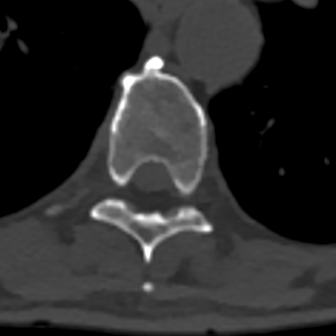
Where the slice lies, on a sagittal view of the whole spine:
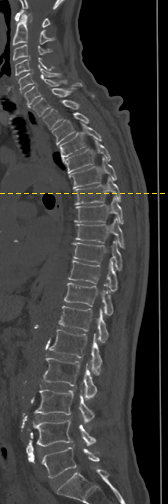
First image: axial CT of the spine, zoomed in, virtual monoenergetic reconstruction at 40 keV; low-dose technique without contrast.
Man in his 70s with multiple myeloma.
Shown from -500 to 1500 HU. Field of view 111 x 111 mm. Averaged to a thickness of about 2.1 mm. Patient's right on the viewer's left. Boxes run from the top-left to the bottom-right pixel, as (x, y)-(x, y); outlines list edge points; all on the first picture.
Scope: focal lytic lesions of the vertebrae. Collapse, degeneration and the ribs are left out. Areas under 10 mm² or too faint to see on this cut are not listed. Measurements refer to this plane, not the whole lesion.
This is T6.
Spine lesions on this image:
No focal lytic lesion is marked on this image.